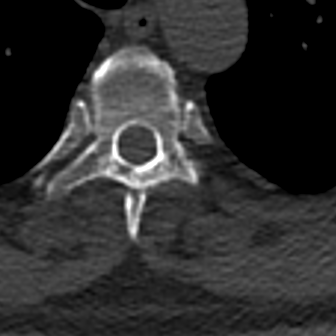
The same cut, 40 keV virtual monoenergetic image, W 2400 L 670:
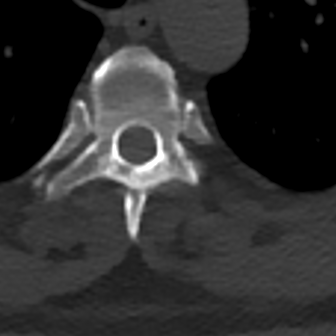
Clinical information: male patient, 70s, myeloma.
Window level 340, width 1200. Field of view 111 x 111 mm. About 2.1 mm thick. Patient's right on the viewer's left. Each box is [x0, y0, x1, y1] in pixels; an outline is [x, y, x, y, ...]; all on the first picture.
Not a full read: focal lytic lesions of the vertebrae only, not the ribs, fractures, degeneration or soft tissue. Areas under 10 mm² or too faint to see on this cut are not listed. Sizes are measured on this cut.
Top picture: spine CT, axial close-up, conventional image; unenhanced low-dose dual-energy scan.
Thoracic spine.
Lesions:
No lytic lesion is recorded on this cut.